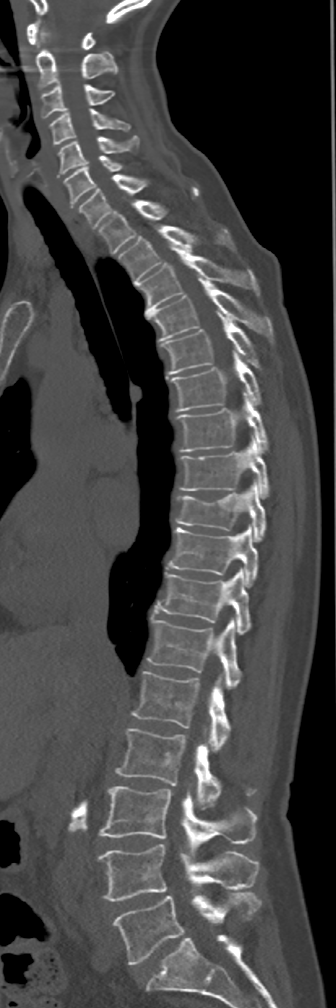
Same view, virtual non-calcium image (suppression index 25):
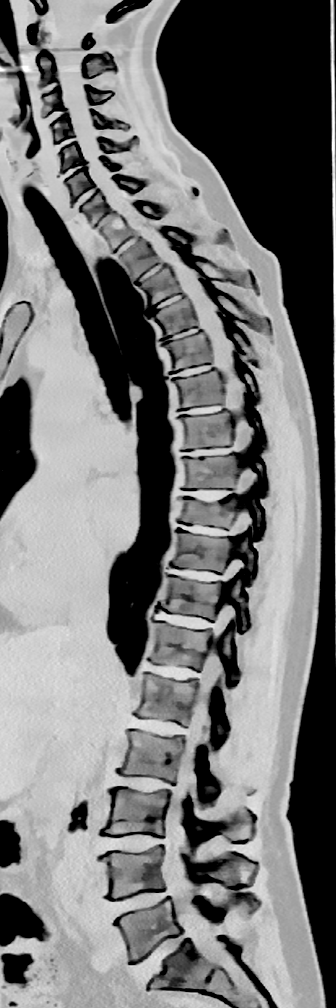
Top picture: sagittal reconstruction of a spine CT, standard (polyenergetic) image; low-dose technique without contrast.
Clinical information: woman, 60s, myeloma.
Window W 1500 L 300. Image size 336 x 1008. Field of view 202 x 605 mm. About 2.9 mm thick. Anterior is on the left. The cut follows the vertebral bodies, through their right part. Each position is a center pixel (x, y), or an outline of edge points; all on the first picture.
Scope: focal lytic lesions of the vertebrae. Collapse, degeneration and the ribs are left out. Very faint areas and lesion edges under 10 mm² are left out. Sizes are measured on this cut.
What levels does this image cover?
Vertebrae in view: C1 to L5.
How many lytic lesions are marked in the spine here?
Ten lytic lesions.
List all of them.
7 mm lytic lesion, at center (45, 63).
7 mm lytic lesion, at center (117, 223).
5 mm lytic lesion, at center (129, 258).
7 mm lytic lesion, at center (212, 272).
6 mm lytic lesion, at center (205, 469).
8 mm lytic lesion, at center (176, 604).
7 mm lytic lesion, at center (152, 686).
6 mm lytic lesion, at center (137, 741).
14 mm lytic lesion, at center (130, 884).
9 mm lytic lesion, at center (245, 875).